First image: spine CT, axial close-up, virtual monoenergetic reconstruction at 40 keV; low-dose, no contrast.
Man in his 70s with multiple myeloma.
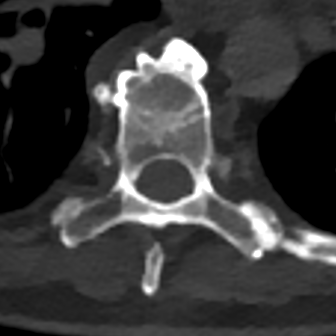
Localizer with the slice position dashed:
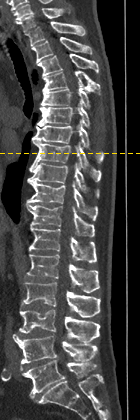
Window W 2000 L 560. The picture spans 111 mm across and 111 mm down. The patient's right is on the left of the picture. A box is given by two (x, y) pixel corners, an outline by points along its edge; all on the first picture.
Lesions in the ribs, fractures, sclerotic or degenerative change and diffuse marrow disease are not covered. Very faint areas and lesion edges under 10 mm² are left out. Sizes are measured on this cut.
Levels in the slice: T7 and T8.
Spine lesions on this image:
| Finding | Size | Location |
|---|---|---|
| osteolytic lesion | 10 x 6 mm | outline (147, 141) (156, 146) (156, 154) (140, 161) (132, 161) (131, 151) (138, 144) |